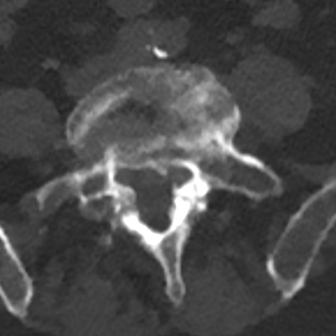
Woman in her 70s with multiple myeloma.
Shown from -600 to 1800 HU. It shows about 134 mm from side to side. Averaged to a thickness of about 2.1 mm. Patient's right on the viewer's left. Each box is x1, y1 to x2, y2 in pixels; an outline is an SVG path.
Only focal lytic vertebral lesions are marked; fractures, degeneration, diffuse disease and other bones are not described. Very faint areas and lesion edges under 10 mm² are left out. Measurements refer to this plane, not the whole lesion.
Axial CT slice, enlarged on the vertebra, monoenergetic 40 keV image; unenhanced low-dose dual-energy scan.
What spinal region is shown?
The slice lies in the lumbar spine.
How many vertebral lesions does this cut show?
Two focal osteolytic lesions.
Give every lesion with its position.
Focal osteolytic lesion, 7 x 3 mm, seen as 2 separate areas, of which the first was measured, x1=141 y1=152 x2=157 y2=159 and x1=169 y1=149 x2=182 y2=155.
Focal osteolytic lesion, 19 x 10 mm, at x1=229 y1=160 x2=272 y2=190.